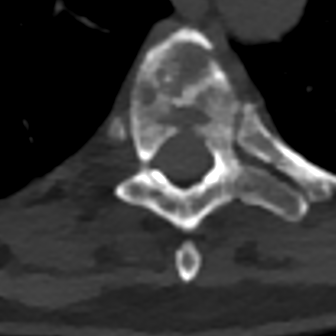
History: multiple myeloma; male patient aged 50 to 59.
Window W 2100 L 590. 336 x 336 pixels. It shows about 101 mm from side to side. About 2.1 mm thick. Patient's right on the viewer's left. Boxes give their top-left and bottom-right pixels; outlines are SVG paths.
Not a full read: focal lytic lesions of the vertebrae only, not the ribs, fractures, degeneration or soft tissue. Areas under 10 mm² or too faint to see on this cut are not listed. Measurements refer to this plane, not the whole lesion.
Transverse CT image centered on the spine, virtual monoenergetic reconstruction at 40 keV; unenhanced low-dose dual-energy scan.
Region: thoracic spine.
Vertebra: x1=114 y1=46 x2=305 y2=227.
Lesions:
Focal osteolytic lesion, 6 x 5 mm, at x1=140 y1=86 x2=155 y2=103. Focal osteolytic lesion, 15 x 8 mm, at x1=160 y1=105 x2=209 y2=132.
Total: two focal osteolytic lesions. Largest: 15 x 8 mm.